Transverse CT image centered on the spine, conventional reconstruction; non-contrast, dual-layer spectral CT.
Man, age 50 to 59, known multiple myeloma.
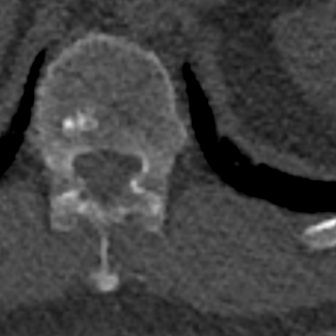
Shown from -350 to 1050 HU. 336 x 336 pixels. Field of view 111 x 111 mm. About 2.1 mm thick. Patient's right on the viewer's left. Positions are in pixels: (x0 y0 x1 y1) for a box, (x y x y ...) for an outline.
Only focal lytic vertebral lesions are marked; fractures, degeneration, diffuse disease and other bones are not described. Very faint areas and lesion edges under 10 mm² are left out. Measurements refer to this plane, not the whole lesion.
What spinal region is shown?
The slice lies in the thoracic spine.
The slice cuts parts of T11 and T12.
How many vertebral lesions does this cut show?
No lytic lesion was outlined on this cut.